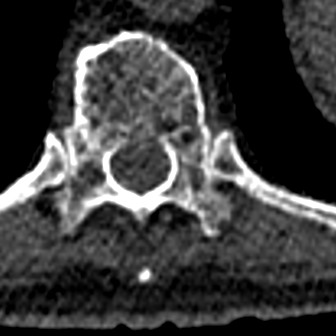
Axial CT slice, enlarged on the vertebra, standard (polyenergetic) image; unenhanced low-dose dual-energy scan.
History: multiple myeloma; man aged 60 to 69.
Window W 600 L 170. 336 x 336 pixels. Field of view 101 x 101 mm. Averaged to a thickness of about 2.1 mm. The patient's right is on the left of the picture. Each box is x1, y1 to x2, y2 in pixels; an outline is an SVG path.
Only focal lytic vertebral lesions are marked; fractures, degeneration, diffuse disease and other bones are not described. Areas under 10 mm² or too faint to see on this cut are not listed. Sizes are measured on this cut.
The slice lies in the thoracic spine.
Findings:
12 mm lytic lesion, at x1=71 y1=162 x2=102 y2=197. Lytic lesion, 8 mm, outline M104 79L112 85V94H107L105 100L101 97L98 102H92L87 93H95L97 87H103Z. 7 mm lytic lesion, at x1=100 y1=51 x2=122 y2=69. Lytic lesion, 6 mm, at x1=159 y1=117 x2=176 y2=131.
In all, four lytic lesions on this image. Largest: 12 mm.